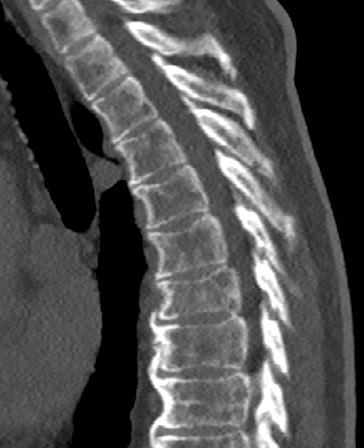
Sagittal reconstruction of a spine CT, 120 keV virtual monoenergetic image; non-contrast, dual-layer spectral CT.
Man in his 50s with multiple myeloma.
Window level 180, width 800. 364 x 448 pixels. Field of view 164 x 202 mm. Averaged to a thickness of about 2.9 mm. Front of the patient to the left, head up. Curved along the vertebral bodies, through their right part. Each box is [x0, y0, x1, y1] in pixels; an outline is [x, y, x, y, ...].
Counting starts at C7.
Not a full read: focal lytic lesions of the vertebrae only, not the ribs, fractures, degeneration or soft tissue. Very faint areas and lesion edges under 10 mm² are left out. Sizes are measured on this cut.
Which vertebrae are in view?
The image shows C7 to T10.
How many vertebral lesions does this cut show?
Twelve lytic lesions.
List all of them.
- 14 x 7 mm lytic lesion, at [50, 17, 68, 44].
- 14 x 10 mm lytic lesion, outline [77, 59, 80, 59, 87, 67, 90, 67, 93, 64, 103, 66, 103, 70, 102, 72, 96, 72, 89, 67, 91, 80, 88, 84, 85, 84, 77, 74, 75, 65].
- 17 x 12 mm lytic lesion, at [109, 90, 137, 127].
- 22 x 12 mm lytic lesion, at [134, 130, 161, 174].
- 22 x 14 mm lytic lesion, outline [177, 180, 181, 180, 182, 185, 190, 192, 198, 192, 198, 195, 186, 195, 184, 197, 186, 201, 179, 207, 180, 208, 173, 211, 174, 214, 157, 216, 153, 209, 152, 200, 149, 198, 149, 193, 156, 192, 167, 200, 171, 200, 176, 194, 173, 191, 164, 191, 162, 188].
- 19 x 15 mm lytic lesion, at [176, 227, 213, 260].
- 5 x 3 mm lytic lesion, at [191, 280, 198, 288].
- 6 x 4 mm lytic lesion, at [211, 292, 221, 304].
- 8 x 6 mm lytic lesion, at [213, 272, 228, 286].
- 22 x 12 mm lytic lesion, outline [183, 328, 188, 330, 187, 336, 193, 340, 196, 339, 196, 336, 200, 332, 207, 333, 209, 339, 217, 348, 217, 351, 210, 360, 198, 359, 195, 347, 201, 343, 200, 340, 190, 340, 184, 343, 176, 343, 174, 341, 172, 335].
- 15 x 10 mm lytic lesion, in 3 parts (size of the first), [189, 383, 213, 415], [234, 391, 245, 399] and [221, 412, 230, 419].
- Partly shown lytic lesion, in 3 parts, [173, 441, 211, 447], [219, 437, 228, 447] and [233, 433, 241, 442].